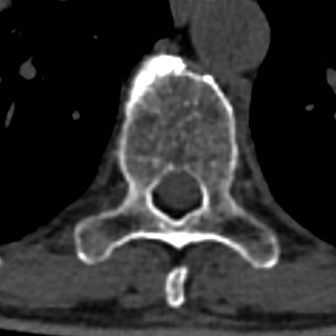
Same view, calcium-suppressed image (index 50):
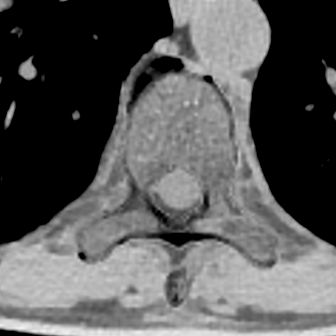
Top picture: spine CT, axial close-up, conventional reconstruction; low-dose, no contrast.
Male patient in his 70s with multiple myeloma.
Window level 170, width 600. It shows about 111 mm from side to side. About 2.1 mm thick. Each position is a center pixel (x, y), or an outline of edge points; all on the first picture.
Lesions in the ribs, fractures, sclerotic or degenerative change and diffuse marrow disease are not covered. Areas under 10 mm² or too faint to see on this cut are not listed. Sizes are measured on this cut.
Region: thoracic spine.
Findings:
Osteolytic lesion, 5 x 3 mm, at center (212, 111).
In all, one osteolytic lesion on this image.